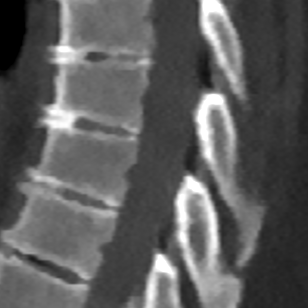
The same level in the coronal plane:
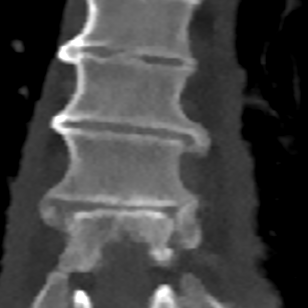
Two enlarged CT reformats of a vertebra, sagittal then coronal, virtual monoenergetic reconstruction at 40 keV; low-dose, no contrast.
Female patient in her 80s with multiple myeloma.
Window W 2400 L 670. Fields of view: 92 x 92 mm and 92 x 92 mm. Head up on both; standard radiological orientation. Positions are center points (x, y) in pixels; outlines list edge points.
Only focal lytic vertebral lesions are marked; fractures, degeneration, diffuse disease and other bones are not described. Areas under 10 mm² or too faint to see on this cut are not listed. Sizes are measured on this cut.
Thoracic spine.
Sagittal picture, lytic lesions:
No lytic lesion is recorded on this cut.
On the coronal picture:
No focal lytic lesion is marked on this image.